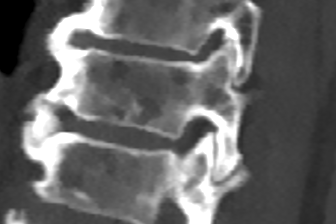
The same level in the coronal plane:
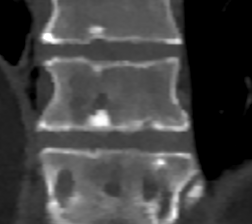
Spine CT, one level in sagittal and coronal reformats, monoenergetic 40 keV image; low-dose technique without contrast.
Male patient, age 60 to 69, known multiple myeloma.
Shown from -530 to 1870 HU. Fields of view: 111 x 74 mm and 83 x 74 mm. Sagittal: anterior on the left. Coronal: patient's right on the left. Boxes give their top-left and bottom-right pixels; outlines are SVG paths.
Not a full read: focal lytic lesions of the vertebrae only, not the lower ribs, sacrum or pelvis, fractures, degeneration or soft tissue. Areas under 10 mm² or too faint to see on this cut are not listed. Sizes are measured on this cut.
Region: thoracic spine.
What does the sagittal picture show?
Focal lytic lesion, 5 mm, at x1=112 y1=107 x2=123 y2=118.
Focal lytic lesion, 6 mm, at x1=171 y1=69 x2=187 y2=84.
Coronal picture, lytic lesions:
Focal lytic lesion, 12 mm, at x1=69 y1=94 x2=105 y2=121.
Focal lytic lesion, 10 mm, at x1=54 y1=172 x2=74 y2=198.
Focal lytic lesion, 7 mm, seen as 2 separate areas, of which the first was measured, x1=143 y1=177 x2=157 y2=198 and x1=161 y1=187 x2=169 y2=214.